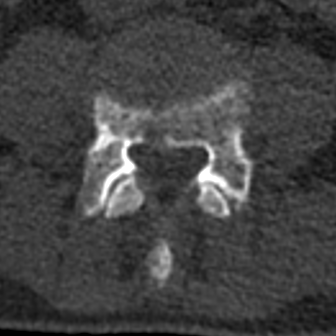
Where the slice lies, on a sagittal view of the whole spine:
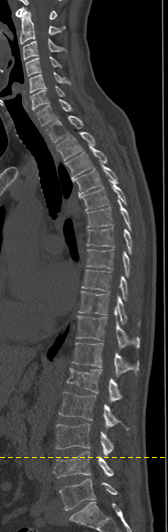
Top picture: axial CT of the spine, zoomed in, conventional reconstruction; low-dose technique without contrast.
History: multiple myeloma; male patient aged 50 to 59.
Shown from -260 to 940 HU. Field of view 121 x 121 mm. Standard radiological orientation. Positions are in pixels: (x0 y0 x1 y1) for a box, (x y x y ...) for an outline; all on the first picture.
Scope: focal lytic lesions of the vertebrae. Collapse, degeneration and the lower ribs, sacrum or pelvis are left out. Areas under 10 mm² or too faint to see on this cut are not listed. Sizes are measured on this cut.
Levels in the slice: L3 and L4.
L4 lies at (78 82 252 214).
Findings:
| Finding | Size | Location |
|---|---|---|
| osteolytic lesion | 0.9 x 0.6 cm | (145 121 162 145) |